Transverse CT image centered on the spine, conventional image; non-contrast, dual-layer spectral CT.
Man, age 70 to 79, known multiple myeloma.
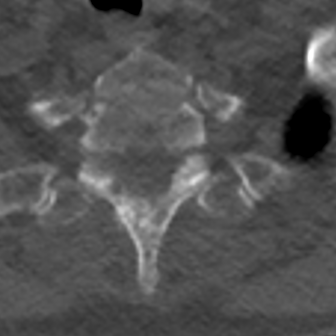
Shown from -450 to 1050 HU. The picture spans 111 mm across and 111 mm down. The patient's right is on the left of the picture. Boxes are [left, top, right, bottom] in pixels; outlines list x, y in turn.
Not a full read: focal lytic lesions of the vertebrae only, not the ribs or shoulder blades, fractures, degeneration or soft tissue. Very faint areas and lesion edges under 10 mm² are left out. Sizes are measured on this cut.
Cervical and thoracic spine.
The slice cuts parts of C7, T1 and T2.
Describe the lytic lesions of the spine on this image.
No focal lytic lesion is marked on this image.